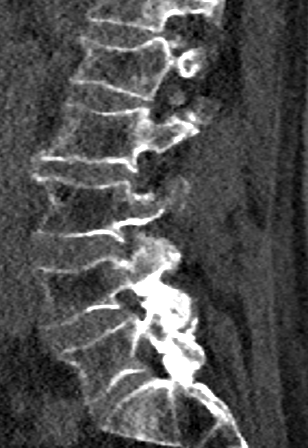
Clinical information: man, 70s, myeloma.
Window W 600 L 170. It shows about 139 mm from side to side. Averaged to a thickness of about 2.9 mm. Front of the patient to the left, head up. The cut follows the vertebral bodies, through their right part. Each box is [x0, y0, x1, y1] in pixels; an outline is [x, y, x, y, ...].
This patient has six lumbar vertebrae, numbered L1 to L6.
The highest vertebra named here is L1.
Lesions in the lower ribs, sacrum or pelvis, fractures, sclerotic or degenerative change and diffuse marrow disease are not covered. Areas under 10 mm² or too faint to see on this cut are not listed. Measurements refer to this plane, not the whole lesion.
Spine CT, sagittal reformat, conventional reconstruction; low-dose technique without contrast.
Levels shown: L1 to L6.
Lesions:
Osteolytic lesion, 6 x 5 mm, at [101, 6, 111, 17]. 10 x 5 mm osteolytic lesion, at [117, 53, 132, 70]. Osteolytic lesion, 30 x 20 mm, in 2 parts (size of the first), outline [62, 185, 75, 192, 82, 189, 87, 194, 107, 200, 110, 209, 117, 217, 112, 217, 99, 228, 72, 231, 73, 224, 62, 209, 66, 204, 57, 196, 57, 189] and [48, 215, 60, 228]. Osteolytic lesion, 32 x 16 mm, outline [104, 262, 110, 263, 110, 267, 118, 273, 118, 277, 108, 281, 110, 287, 100, 297, 92, 301, 81, 301, 78, 298, 68, 304, 63, 304, 61, 301, 55, 303, 50, 294, 51, 277, 56, 275, 58, 280, 65, 275, 76, 277, 83, 271, 93, 269].
In all, four osteolytic lesions on this image. The largest measures 32 x 16 mm.